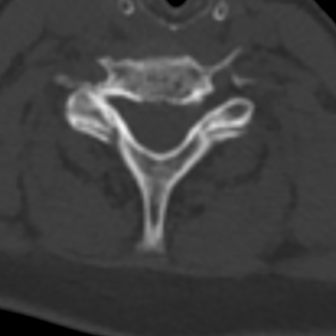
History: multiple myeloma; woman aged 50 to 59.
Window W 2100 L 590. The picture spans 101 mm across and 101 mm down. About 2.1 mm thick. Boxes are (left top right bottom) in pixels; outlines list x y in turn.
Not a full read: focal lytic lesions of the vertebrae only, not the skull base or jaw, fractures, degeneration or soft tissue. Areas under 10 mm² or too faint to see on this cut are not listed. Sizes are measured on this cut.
Axial CT slice, enlarged on the vertebra, conventional reconstruction; unenhanced low-dose dual-energy scan.
Region: cervical spine.
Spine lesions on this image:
No lytic lesion is recorded on this cut.